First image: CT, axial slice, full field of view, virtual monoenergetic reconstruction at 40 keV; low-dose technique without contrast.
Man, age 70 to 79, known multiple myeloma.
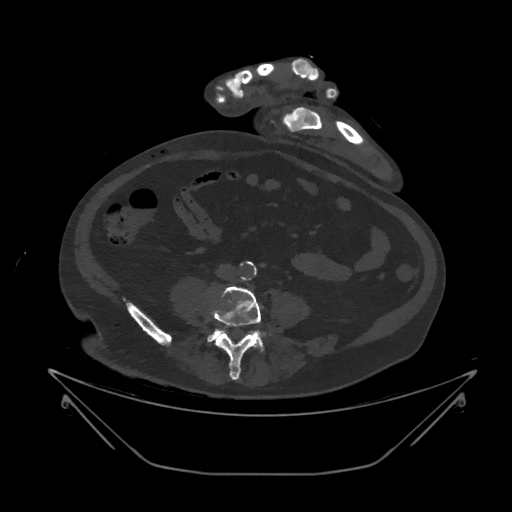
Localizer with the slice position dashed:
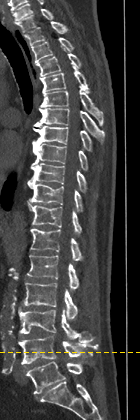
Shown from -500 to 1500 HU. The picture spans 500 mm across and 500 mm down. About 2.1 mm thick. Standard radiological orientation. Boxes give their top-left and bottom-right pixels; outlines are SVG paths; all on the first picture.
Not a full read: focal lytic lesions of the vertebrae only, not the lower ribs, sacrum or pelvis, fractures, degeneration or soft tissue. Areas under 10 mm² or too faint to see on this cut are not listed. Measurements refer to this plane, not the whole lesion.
Levels in the slice: L4 and L5.
Lesions:
38 x 18 mm osteolytic lesion, in 2 parts (size of the first), outline M232 291L242 292L244 296L246 293L252 299H239L236 301L234 309L229 311H223L222 312L224 313L220 315L217 313L219 311L216 309L217 306L220 303L221 298L226 293H231Z and x1=248 y1=308 x2=257 y2=319. 5 x 4 mm osteolytic lesion, at x1=233 y1=367 x2=237 y2=370.
Summary: two osteolytic lesions. Largest: 38 x 18 mm.